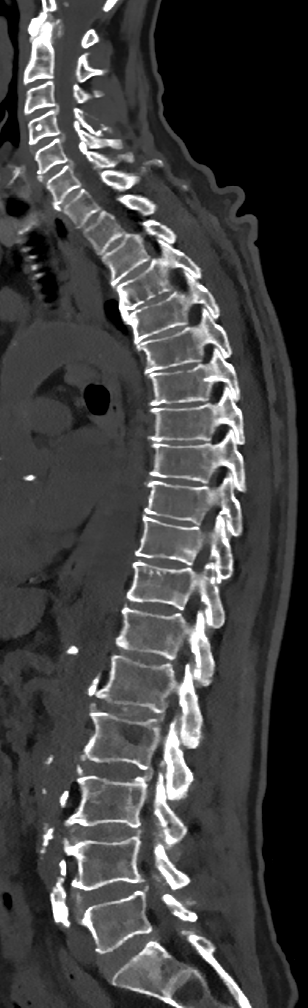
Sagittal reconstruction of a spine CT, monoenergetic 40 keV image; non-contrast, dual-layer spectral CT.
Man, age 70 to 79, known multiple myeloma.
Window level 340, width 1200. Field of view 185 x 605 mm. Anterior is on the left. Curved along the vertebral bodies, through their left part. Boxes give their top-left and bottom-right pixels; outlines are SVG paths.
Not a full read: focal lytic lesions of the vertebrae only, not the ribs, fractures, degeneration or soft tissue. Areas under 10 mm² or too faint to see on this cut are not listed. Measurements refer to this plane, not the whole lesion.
Levels shown: C1 to L5.
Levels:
C1: x1=28 y1=13 x2=98 y2=47
C2: x1=24 y1=23 x2=102 y2=83
C3: x1=25 y1=81 x2=101 y2=114
C4: x1=28 y1=108 x2=109 y2=144
C5: x1=36 y1=125 x2=120 y2=177
C6: x1=47 y1=151 x2=132 y2=209
C7: x1=63 y1=161 x2=160 y2=226
T1: x1=85 y1=187 x2=185 y2=252
T2: x1=103 y1=221 x2=175 y2=284
T3: x1=118 y1=245 x2=200 y2=317
T4: x1=127 y1=274 x2=219 y2=342
T5: x1=137 y1=309 x2=231 y2=371
T6: x1=151 y1=349 x2=239 y2=404
T7: x1=152 y1=388 x2=244 y2=443
T8: x1=151 y1=431 x2=245 y2=490
T9: x1=146 y1=476 x2=241 y2=535
T10: x1=136 y1=516 x2=231 y2=580
T11: x1=127 y1=563 x2=223 y2=626
T12: x1=116 y1=608 x2=214 y2=682
L1: x1=97 y1=656 x2=201 y2=747
L2: x1=83 y1=713 x2=192 y2=799
L3: x1=66 y1=774 x2=186 y2=844
L4: x1=64 y1=836 x2=189 y2=889
L5: x1=81 y1=891 x2=197 y2=952
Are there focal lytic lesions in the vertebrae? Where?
- Focal osteolytic lesion, 6 by 4 mm, at x1=52 y1=146 x2=59 y2=154.
- Focal osteolytic lesion, 8 by 5 mm, at x1=136 y1=288 x2=146 y2=298.
- Focal osteolytic lesion, 6 by 3 mm, at x1=130 y1=619 x2=139 y2=624.
- Focal osteolytic lesion, 9 by 4 mm, at x1=125 y1=735 x2=138 y2=745.